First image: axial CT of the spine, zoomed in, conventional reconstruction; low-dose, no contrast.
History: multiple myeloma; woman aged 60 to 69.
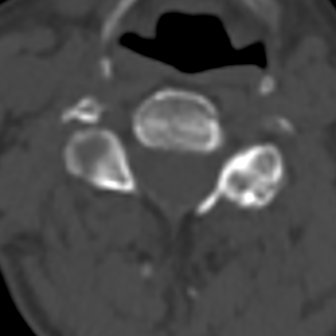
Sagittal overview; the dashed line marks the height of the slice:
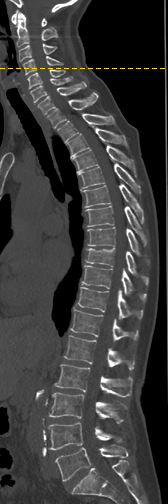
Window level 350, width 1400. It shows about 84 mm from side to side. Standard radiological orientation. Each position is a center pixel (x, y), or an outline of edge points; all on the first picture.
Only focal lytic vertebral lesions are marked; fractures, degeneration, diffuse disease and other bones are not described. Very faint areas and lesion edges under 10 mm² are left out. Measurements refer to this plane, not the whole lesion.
Levels in the slice: C4 and C5.
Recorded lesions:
No focal lytic lesion is marked on this image.